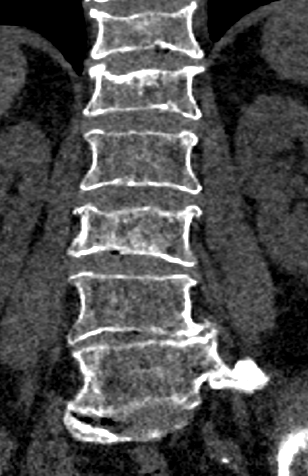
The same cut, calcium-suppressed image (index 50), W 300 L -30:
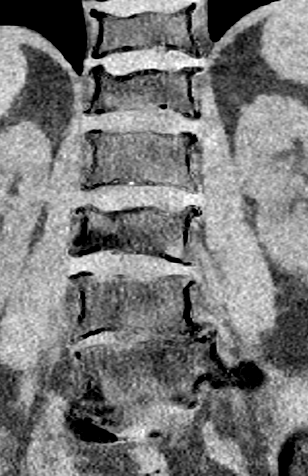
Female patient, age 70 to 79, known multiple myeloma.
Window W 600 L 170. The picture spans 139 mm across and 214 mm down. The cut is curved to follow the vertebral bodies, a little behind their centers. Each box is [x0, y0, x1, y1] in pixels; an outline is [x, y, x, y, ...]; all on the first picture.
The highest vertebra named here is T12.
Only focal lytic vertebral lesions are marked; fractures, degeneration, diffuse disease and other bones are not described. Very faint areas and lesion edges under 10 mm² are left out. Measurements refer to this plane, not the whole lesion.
First image: coronal reconstruction of a spine CT, standard (polyenergetic) image; non-contrast, dual-layer spectral CT.
Levels shown: T12 to L5.
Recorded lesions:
[{"label": "osteolytic lesion", "size": "4 by 3 mm", "location": "[178, 81, 185, 88]"},
{"label": "osteolytic lesion", "size": "7 by 5 mm", "location": "[91, 215, 104, 225]"},
{"label": "osteolytic lesion", "size": "5 by 3 mm", "location": "[165, 247, 175, 253]"},
{"label": "osteolytic lesion", "size": "7 by 4 mm", "location": "[133, 310, 141, 325]"},
{"label": "osteolytic lesion", "size": "9 by 7 mm", "location": "[101, 378, 119, 392]"}]